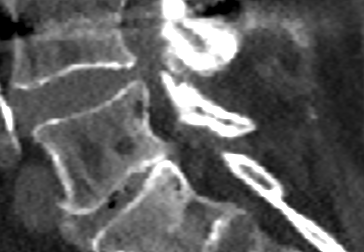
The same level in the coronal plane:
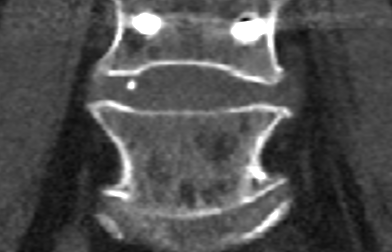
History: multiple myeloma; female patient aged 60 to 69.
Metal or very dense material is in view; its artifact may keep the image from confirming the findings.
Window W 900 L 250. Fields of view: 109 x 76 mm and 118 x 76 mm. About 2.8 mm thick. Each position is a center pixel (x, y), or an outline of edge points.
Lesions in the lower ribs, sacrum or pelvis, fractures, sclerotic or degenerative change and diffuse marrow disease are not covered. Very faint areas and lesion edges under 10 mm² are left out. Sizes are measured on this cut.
Sagittal and coronal CT close-ups of one vertebra, standard (polyenergetic) image; unenhanced low-dose dual-energy scan.
Region: lumbar spine.
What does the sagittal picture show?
- Focal osteolytic lesion, 5 x 4 mm, at center (83, 187).
- Focal osteolytic lesion, 13 x 7 mm, at center (90, 158); about 0 HU inside.
- Focal osteolytic lesion, 6 x 5 mm, at center (125, 145).
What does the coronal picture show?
Focal osteolytic lesion, 7 x 5 mm, at center (134, 42).
Focal osteolytic lesion, 4 x 3 mm, at center (152, 51).
Focal osteolytic lesion, 7 x 4 mm, seen as 2 separate areas, of which the first was measured, center (186, 193) and center (216, 186).
Focal osteolytic lesion, 9 x 6 mm, at center (221, 148); about -10 HU inside.
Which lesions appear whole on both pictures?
The lesion at center (90, 158) (sagittal) is the one at center (221, 148) (coronal): 7 mm front to back, 7 mm side to side, 12 mm tall.